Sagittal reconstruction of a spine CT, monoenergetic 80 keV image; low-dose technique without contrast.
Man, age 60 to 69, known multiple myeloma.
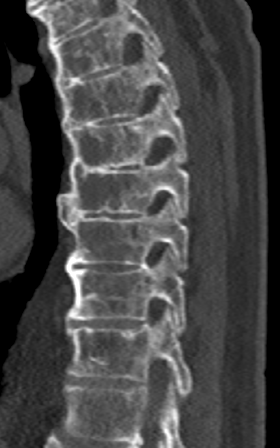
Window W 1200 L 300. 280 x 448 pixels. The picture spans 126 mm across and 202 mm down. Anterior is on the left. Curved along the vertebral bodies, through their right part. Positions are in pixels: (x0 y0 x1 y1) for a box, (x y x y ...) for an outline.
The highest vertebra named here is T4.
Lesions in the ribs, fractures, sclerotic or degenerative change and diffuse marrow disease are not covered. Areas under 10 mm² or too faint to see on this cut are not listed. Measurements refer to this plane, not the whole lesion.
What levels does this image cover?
Levels shown: T4 to L1.
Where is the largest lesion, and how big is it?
27 x 16 mm focal lytic lesion, outline (89 175 100 178 134 177 135 181 131 183 128 189 122 189 118 192 117 207 111 207 110 199 105 198 96 209 89 209 82 206 82 198 78 193 78 182).
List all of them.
- 6 x 3 mm focal lytic lesion, at (69 4 81 11).
- 16 x 10 mm focal lytic lesion, outline (68 41 72 41 72 46 70 48 70 55 72 57 88 57 90 59 87 69 77 75 74 75 71 70 65 66 63 60 63 57 68 54 63 51 63 46).
- 18 x 11 mm focal lytic lesion, outline (75 89 83 89 85 95 99 102 103 110 103 115 96 117 95 111 89 108 91 103 87 101 86 107 79 117 78 112 71 103).
- 17 x 13 mm focal lytic lesion, outline (85 134 96 139 100 148 104 146 104 137 107 134 111 134 112 144 110 153 105 154 96 163 88 163 80 148 80 139).
- 27 x 16 mm focal lytic lesion, outline (89 175 100 178 134 177 135 181 131 183 128 189 122 189 118 192 117 207 111 207 110 199 105 198 96 209 89 209 82 206 82 198 78 193 78 182).
- 16 x 12 mm focal lytic lesion, outline (104 222 109 224 112 232 111 238 101 243 93 243 92 248 89 249 80 236 80 225 85 224 86 229 90 230).
- 8 x 5 mm focal lytic lesion, at (98 337 114 348).